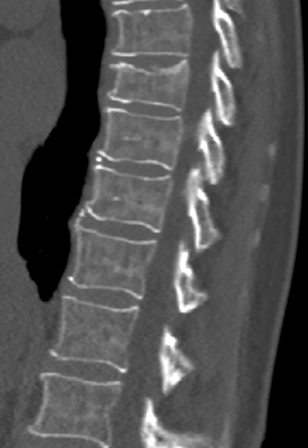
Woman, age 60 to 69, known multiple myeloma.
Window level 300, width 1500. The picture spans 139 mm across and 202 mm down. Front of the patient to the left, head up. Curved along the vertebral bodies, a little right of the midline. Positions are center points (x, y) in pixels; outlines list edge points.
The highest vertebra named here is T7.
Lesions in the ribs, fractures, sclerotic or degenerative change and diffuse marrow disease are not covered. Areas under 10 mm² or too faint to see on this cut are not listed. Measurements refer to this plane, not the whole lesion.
Spine CT, sagittal reformat, standard (polyenergetic) image; non-contrast, dual-layer spectral CT.
Levels shown: T7 to L2.
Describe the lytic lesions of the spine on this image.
[{"label": "osteolytic lesion", "size": "5 by 3 mm", "location": "center (126, 22)"},
{"label": "osteolytic lesion", "size": "6 by 3 mm", "location": "center (116, 144)"},
{"label": "osteolytic lesion", "size": "9 by 5 mm", "location": "center (102, 205)"}]